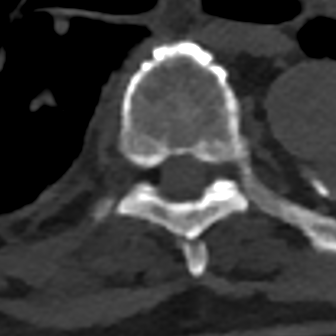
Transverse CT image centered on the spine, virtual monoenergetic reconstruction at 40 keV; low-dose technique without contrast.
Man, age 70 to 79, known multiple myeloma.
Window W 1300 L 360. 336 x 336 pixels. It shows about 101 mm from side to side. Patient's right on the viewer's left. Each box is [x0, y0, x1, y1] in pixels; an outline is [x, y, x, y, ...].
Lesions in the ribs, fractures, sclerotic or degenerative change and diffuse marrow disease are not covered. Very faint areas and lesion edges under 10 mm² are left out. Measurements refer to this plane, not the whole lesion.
The slice lies in the thoracic spine.
The vertebra's cross-section is at [121, 44, 247, 238].
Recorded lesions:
No lytic lesion is recorded on this cut.